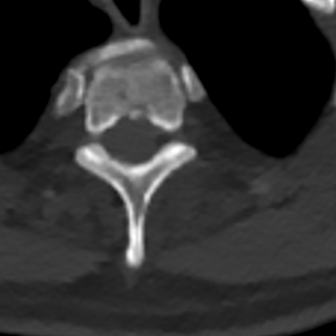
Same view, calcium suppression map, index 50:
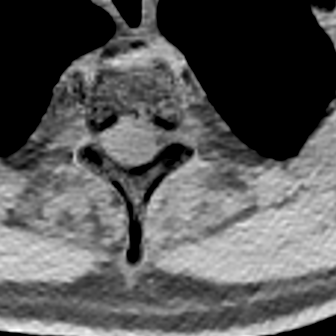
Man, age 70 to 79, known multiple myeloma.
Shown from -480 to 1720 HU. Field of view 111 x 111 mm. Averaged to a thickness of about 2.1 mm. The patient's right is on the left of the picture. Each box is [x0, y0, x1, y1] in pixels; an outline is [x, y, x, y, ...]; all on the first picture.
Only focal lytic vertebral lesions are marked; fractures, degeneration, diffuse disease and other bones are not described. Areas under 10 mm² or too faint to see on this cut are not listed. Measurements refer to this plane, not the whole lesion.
Top picture: axial CT slice, enlarged on the vertebra, 40 keV virtual monoenergetic image; low-dose technique without contrast.
Region: thoracic spine.
The slice cuts parts of T1 and T2.
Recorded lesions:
No lytic lesion is recorded on this cut.